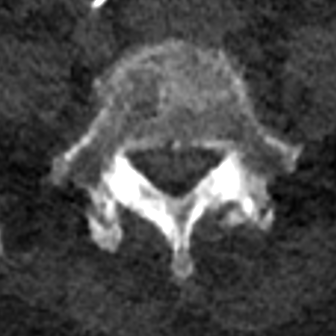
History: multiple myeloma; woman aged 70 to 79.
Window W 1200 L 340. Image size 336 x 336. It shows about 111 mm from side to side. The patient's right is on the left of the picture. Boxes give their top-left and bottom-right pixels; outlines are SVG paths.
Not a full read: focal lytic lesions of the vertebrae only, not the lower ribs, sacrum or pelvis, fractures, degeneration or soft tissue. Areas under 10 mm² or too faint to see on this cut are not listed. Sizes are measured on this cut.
Axial CT slice, enlarged on the vertebra, standard (polyenergetic) image; unenhanced low-dose dual-energy scan.
Region: lumbar spine.
The vertebra's cross-section is at x1=53 y1=40 x2=301 y2=279.
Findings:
Osteolytic lesion, 10 x 7 mm, at x1=74 y1=153 x2=96 y2=181. Osteolytic lesion, 8 x 5 mm, at x1=133 y1=102 x2=155 y2=118. 7 x 6 mm osteolytic lesion, at x1=228 y1=120 x2=247 y2=141.
Total: three osteolytic lesions. Largest: 10 x 7 mm.